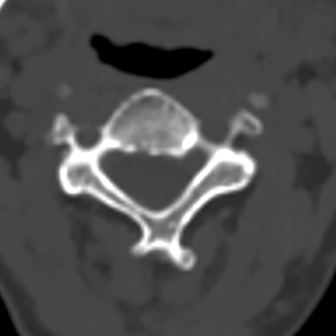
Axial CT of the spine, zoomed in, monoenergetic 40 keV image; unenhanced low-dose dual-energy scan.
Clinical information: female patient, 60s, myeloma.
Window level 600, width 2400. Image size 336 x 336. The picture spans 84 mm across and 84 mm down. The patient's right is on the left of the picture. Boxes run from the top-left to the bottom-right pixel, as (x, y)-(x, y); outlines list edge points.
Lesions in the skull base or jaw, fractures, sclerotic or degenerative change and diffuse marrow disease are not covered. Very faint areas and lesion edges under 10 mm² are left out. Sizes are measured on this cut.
Cervical spine.
The slice passes through C3.
Spine lesions on this image:
No lytic lesion was outlined on this cut.